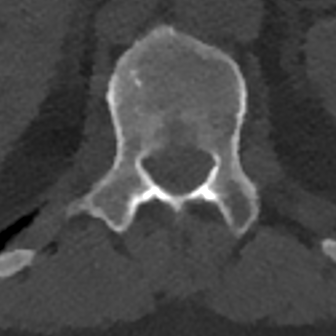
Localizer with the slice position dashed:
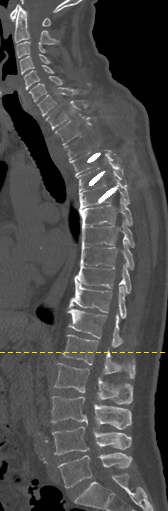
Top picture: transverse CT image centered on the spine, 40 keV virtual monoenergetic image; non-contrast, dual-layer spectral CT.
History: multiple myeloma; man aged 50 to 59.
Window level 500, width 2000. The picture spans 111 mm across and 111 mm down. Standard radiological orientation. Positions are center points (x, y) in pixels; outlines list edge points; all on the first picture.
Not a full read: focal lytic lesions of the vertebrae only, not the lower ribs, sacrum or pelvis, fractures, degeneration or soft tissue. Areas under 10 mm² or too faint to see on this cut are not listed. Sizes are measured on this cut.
This is L1.
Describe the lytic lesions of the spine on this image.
No lytic lesion was outlined on this cut.